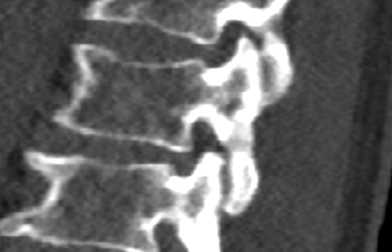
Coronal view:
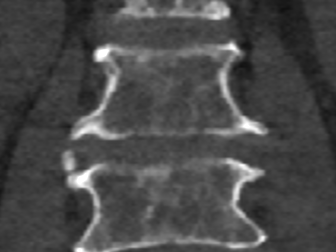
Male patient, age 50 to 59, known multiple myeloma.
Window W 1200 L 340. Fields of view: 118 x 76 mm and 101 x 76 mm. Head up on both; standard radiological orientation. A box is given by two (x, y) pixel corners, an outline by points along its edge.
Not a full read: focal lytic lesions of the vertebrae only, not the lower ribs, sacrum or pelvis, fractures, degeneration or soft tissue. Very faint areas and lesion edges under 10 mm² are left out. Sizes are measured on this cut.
Two enlarged CT reformats of a vertebra, sagittal then coronal, conventional reconstruction; non-contrast, dual-layer spectral CT.
Lumbar spine.
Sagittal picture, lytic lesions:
- Partly shown focal osteolytic lesion, at (152, 0)-(182, 11).
- 37 x 22 mm focal osteolytic lesion, outline (95, 62) (121, 65) (117, 78) (111, 82) (111, 114) (120, 122) (125, 122) (143, 101) (142, 74) (161, 68) (182, 68) (187, 78) (185, 85) (196, 94) (192, 101) (177, 103) (169, 110) (179, 126) (174, 138) (168, 139) (152, 122) (144, 133) (134, 127) (126, 131) (122, 127) (109, 129) (79, 122) (76, 113) (99, 82) (93, 68).
- 28 x 20 mm focal osteolytic lesion, outline (89, 168) (98, 173) (97, 182) (101, 186) (111, 178) (129, 178) (133, 172) (141, 178) (139, 192) (131, 197) (133, 210) (124, 217) (125, 228) (120, 235) (111, 235) (110, 230) (103, 235) (71, 235) (63, 227) (67, 221) (62, 217) (64, 209) (59, 198) (70, 180).
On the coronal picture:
- 38 x 23 mm focal osteolytic lesion, outline (199, 56) (219, 63) (215, 82) (229, 106) (232, 121) (227, 127) (209, 126) (198, 131) (199, 118) (211, 113) (205, 102) (205, 91) (210, 88) (206, 83) (194, 87) (184, 116) (172, 114) (167, 104) (173, 96) (170, 89) (178, 80) (171, 75) (145, 80) (153, 96) (148, 125) (114, 124) (120, 114) (108, 111) (106, 106) (124, 84) (120, 80) (123, 70) (157, 74) (164, 66).
- 23 x 14 mm focal osteolytic lesion, in 4 parts (size of the first), (97, 174)-(149, 239), (154, 192)-(224, 235), (211, 168)-(232, 190) and (168, 170)-(201, 185).
- 6 x 4 mm focal osteolytic lesion, at (238, 228)-(255, 241).
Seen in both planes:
Sagittal (76, 62)-(196, 139) matches coronal (106, 56)-(232, 133); AP 36 mm, transverse 38 mm, craniocaudal 23 mm.